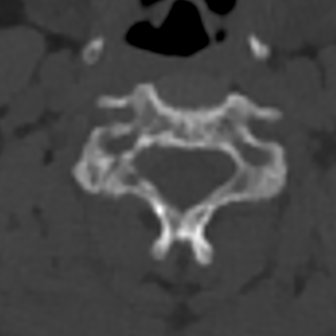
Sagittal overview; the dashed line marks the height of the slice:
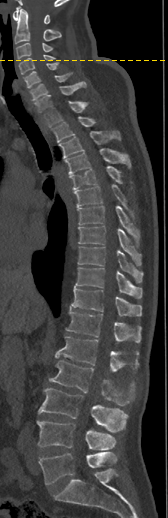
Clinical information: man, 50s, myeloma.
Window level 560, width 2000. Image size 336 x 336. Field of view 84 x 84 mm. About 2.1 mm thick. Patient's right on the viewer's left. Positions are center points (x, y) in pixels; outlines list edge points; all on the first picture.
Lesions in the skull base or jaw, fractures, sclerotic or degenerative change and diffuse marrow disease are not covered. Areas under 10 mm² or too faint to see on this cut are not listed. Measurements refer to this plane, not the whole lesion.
Top picture: spine CT, axial close-up, 40 keV virtual monoenergetic image; low-dose, no contrast.
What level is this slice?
Level: C4.
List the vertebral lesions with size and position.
8 x 4 mm focal lytic lesion, at center (119, 144).
8 x 5 mm focal lytic lesion, at center (252, 154).